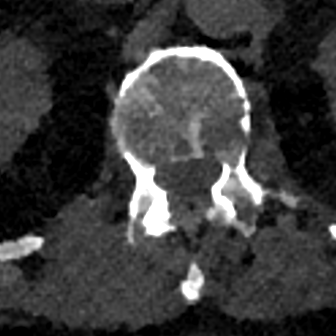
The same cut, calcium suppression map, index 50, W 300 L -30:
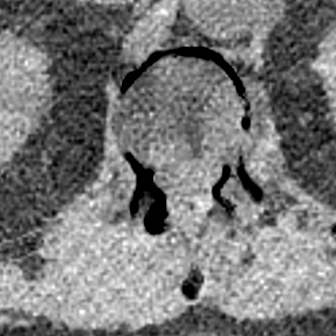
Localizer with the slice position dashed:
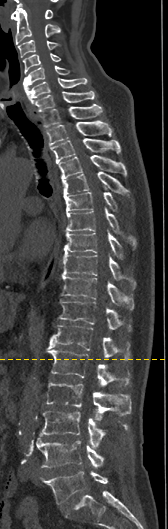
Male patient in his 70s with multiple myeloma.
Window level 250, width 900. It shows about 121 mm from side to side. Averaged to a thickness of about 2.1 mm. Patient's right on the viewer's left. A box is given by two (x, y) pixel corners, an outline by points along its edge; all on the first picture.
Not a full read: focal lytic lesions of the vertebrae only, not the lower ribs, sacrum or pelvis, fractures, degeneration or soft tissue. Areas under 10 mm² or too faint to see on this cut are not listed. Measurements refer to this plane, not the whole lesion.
Top picture: spine CT, axial close-up, virtual monoenergetic reconstruction at 40 keV; non-contrast, dual-layer spectral CT.
The slice cuts parts of T12 and L1.
The vertebra's cross-section is at (110, 47)-(265, 244).
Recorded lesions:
0.7 x 0.4 cm focal lytic lesion, at (150, 148)-(165, 163). Focal lytic lesion, 0.7 x 0.6 cm, at (174, 139)-(192, 155). Focal lytic lesion, 1.8 x 1.2 cm, at (201, 112)-(244, 152).
In all, three focal lytic lesions on this image. Largest: 1.8 x 1.2 cm.